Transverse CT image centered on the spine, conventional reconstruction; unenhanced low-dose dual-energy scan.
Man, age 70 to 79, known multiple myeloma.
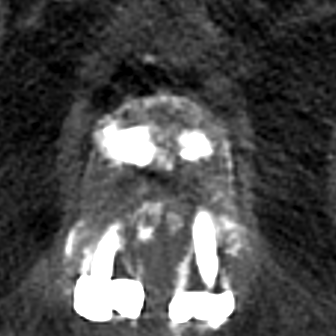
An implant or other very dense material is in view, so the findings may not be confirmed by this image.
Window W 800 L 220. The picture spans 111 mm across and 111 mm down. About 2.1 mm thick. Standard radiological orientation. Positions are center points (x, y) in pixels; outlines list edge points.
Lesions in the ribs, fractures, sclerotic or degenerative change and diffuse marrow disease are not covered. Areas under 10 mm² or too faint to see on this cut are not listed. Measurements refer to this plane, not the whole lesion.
Region: thoracic spine.
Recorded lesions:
No lytic lesion was outlined on this cut.